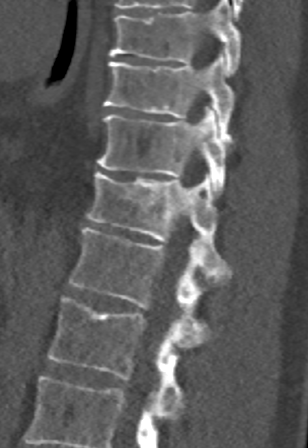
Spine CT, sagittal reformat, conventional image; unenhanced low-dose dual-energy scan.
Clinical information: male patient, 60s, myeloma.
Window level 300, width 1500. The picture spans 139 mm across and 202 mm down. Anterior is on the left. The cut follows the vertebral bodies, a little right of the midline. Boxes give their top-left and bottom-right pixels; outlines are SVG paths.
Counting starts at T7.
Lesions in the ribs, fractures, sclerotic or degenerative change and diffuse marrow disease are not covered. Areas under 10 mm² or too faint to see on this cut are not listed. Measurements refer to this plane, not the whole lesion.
The image shows T7 to L2.
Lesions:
| Finding | Size | Location |
|---|---|---|
| osteolytic lesion | 4 by 3 mm | x1=162 y1=43 x2=168 y2=51 |
| osteolytic lesion | 11 by 6 mm, mean about -20 HU | x1=136 y1=134 x2=150 y2=157 |
| osteolytic lesion | 5 by 2 mm | x1=175 y1=151 x2=180 y2=161 |
| osteolytic lesion | 10 by 5 mm | x1=63 y1=404 x2=74 y2=425 |